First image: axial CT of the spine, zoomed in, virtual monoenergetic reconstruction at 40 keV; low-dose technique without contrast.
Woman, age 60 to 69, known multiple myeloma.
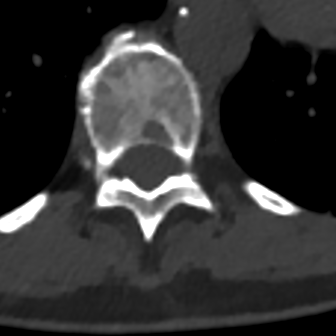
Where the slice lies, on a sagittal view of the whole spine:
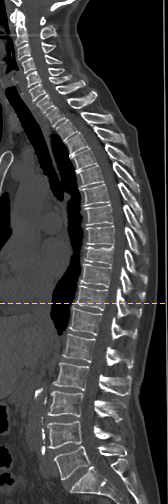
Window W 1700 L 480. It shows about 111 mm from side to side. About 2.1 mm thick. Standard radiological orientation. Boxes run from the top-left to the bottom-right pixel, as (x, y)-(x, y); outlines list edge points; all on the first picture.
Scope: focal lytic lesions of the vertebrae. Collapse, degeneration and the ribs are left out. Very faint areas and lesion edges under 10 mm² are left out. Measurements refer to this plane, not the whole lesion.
Level: T11.
Recorded lesions:
[{"label": "osteolytic lesion", "size": "0.5 x 0.3 cm", "location": "(141, 52)-(154, 60)"},
{"label": "osteolytic lesion", "size": "1.0 x 0.6 cm", "location": "(142, 120)-(169, 142)"}]